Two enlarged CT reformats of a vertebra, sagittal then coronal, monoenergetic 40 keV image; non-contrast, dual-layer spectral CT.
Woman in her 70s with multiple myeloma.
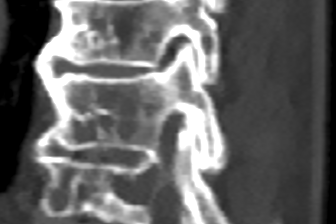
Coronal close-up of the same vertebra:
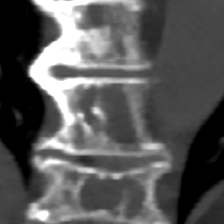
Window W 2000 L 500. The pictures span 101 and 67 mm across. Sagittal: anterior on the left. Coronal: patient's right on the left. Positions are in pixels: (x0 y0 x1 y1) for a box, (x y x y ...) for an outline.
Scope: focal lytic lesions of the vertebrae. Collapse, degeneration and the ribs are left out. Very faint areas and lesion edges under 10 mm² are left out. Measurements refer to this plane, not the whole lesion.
Region: thoracic spine.
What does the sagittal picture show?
| Label | Size on this cut | Position |
|---|---|---|
| focal lytic lesion | 1.5 x 1.0 cm | in 3 parts (size of the first), outline (135 6 141 11 142 20 138 31 132 35 132 49 127 54 122 54 118 48 120 38 114 33 113 14 107 9), (140 31 161 52) and (89 16 106 35) |
| focal lytic lesion | 1.8 x 1.2 cm | in 2 parts (size of the first), outline (97 85 138 90 140 104 135 110 138 125 127 138 122 138 117 131 120 116 103 107 97 100) and outline (101 115 112 117 113 122 108 128 99 126 96 129 96 139 79 142 71 136 74 131 71 124 73 121 84 122) |
| focal lytic lesion | 1.3 x 0.5 cm | in 2 parts (size of the first), outline (66 169 72 169 73 175 67 182 67 202 62 210 57 210 52 205 52 194 61 181 62 172) and (78 175 93 200) |
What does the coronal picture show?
| Label | Size on this cut | Position |
|---|---|---|
| focal lytic lesion | 0.9 x 0.7 cm | outline (96 3 102 6 103 24 82 28 79 23 84 12 88 6) |
| focal lytic lesion | 2.2 x 1.5 cm | in 2 parts (size of the first), outline (116 83 122 87 125 94 135 131 134 142 128 144 115 141 107 133 107 108 99 96 90 108 90 112 96 117 95 124 87 122 84 113 77 106 84 90 93 87 102 89) and (74 124 83 142) |
| focal lytic lesion | 2.0 x 1.2 cm | outline (91 176 97 179 129 177 137 181 145 190 141 211 134 216 127 216 126 207 122 203 111 210 84 208 81 205 81 188) |